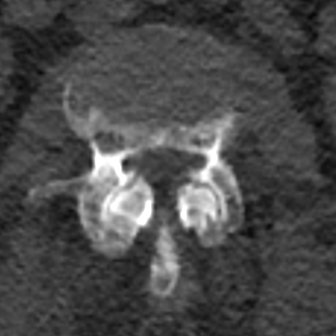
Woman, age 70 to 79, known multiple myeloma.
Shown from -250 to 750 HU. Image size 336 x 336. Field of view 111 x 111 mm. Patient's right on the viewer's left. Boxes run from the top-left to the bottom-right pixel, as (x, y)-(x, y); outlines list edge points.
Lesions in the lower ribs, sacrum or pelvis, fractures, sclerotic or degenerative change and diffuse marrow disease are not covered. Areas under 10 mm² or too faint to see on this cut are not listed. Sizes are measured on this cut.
Axial CT slice, enlarged on the vertebra, conventional reconstruction; low-dose, no contrast.
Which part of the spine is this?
Region: lumbar spine.
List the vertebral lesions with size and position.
No lytic lesion was outlined on this cut.